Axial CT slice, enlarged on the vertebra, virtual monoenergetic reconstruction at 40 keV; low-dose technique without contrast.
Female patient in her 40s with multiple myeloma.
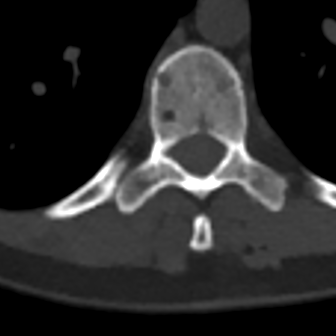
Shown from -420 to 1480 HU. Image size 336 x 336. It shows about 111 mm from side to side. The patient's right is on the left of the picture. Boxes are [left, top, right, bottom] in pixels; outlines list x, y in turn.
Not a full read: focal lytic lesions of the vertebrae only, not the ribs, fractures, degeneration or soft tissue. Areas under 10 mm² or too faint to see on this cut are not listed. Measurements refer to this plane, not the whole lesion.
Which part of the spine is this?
The slice lies in the thoracic spine.
Levels in the slice: T9 and T10.
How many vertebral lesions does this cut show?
Two osteolytic lesions.
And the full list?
Osteolytic lesion, 5 x 4 mm, at [158, 72, 171, 86].
Osteolytic lesion, 5 x 3 mm, at [163, 111, 174, 121].